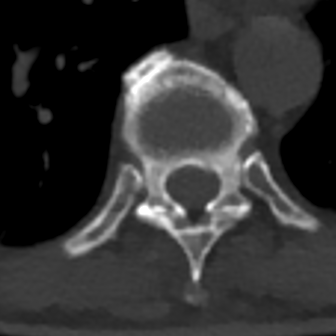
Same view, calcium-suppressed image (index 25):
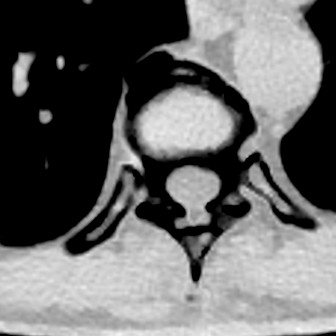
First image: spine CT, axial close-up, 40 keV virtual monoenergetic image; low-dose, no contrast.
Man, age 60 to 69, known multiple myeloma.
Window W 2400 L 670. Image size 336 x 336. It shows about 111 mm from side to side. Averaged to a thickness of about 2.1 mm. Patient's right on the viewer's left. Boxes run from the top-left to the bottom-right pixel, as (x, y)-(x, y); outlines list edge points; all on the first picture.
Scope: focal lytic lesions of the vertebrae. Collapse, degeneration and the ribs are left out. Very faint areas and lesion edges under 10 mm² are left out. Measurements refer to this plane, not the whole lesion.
Thoracic spine.
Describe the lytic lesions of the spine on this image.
No lytic lesion was outlined on this cut.